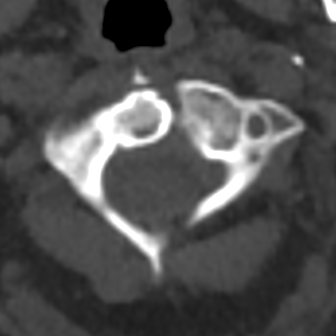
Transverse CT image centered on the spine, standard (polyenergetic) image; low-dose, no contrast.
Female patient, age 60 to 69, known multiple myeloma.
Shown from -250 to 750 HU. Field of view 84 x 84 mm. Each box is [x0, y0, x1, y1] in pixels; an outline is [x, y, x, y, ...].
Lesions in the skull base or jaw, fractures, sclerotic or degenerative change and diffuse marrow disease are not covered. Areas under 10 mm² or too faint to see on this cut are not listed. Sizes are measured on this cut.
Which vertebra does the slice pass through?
The slice cuts parts of C1 and C2.
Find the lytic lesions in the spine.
No focal lytic lesion is marked on this image.